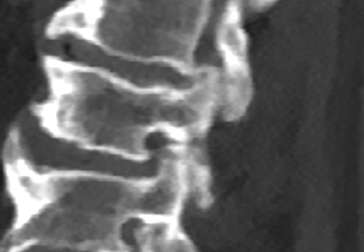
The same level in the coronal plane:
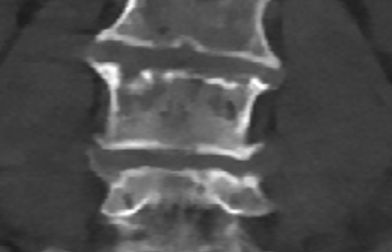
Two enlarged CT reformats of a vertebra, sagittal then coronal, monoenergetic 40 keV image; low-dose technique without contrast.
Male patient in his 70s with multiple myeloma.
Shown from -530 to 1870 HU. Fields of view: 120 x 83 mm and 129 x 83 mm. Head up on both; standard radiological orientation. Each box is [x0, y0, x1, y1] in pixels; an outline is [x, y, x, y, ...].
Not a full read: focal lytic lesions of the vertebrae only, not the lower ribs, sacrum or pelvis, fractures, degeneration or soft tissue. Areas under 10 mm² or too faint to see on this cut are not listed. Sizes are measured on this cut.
The pictures show the lumbar spine.
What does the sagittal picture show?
Lytic lesion, 9 mm, at [91, 89, 116, 108].
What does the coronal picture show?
Lytic lesion, 10 mm, seen as 2 separate areas, of which the first was measured, outline [156, 89, 164, 91, 152, 99, 152, 104, 147, 110, 142, 109, 134, 97, 140, 97] and [120, 100, 130, 114].